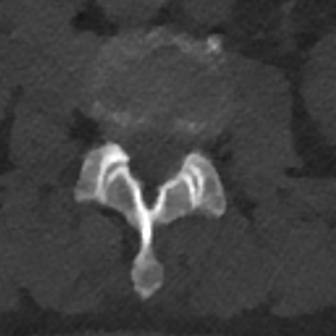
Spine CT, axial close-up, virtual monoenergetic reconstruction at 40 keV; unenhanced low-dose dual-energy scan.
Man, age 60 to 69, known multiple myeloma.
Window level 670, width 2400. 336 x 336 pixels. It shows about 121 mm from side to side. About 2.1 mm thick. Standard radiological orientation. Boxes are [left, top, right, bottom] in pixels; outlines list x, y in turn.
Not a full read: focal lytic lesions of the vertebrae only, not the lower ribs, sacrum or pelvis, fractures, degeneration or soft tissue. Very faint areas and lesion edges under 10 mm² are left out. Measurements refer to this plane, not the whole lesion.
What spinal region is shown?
Region: lumbar spine.
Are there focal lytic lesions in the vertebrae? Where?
No focal lytic lesion is marked on this image.